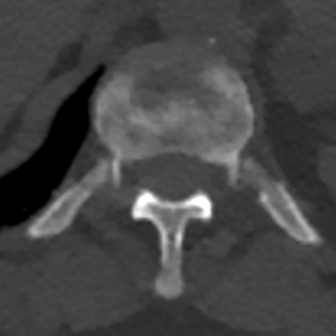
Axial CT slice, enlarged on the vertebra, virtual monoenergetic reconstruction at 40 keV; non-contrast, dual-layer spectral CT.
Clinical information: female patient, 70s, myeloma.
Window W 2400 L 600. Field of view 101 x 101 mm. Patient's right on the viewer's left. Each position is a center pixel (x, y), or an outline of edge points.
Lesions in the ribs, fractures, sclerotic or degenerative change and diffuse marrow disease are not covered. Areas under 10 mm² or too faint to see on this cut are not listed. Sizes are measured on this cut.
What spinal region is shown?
Region: thoracic spine.
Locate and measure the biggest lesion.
No lytic lesion was outlined on this cut.